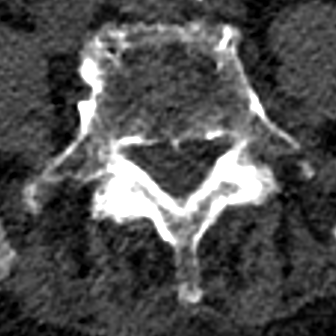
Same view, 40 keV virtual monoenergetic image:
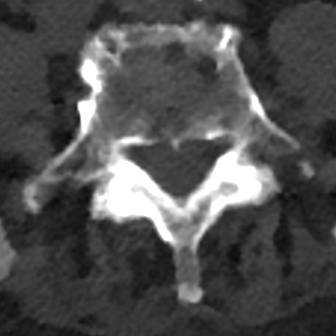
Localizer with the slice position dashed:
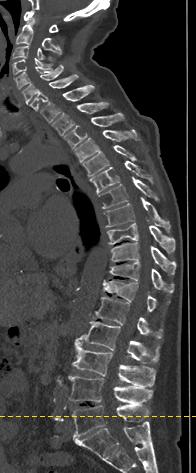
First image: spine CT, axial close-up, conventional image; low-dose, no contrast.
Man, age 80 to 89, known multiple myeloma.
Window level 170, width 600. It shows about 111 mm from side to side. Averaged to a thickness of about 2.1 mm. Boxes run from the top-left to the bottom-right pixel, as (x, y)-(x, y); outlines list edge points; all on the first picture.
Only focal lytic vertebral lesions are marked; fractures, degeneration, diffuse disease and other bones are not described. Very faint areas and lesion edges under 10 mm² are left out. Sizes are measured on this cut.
Level: L5.
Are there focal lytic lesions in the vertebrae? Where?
Focal osteolytic lesion, 9 x 6 mm, in 2 parts (size of the first), (196, 57)-(218, 81) and (167, 42)-(183, 62).
In all, one focal osteolytic lesion on this image.